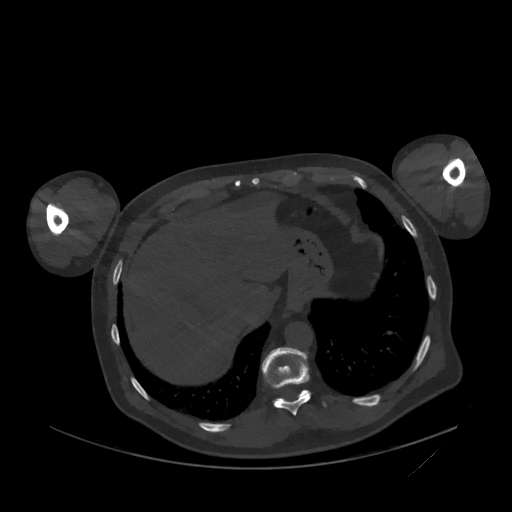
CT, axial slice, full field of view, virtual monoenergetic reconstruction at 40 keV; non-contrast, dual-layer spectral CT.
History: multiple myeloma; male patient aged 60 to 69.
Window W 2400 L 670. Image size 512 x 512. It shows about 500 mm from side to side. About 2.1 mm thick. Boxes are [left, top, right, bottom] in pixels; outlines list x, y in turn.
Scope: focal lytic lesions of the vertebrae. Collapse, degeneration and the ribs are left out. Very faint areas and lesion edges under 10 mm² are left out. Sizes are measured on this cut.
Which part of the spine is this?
Region: thoracic spine.
Levels in the slice: T10 and T11.
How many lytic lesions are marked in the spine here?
No lytic lesion is recorded on this cut.